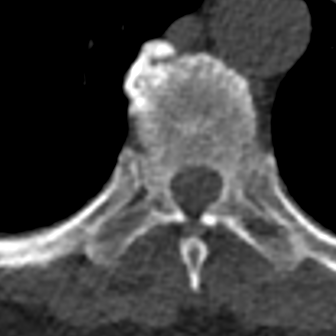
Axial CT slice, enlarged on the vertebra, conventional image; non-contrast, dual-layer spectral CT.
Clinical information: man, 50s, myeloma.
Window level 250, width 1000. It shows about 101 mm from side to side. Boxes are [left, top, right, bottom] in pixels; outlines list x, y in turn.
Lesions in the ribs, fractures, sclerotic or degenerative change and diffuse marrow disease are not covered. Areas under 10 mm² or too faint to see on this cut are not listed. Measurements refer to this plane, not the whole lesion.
Thoracic spine.
Levels in the slice: T7 and T8.
The vertebra's cross-section is at [86, 43, 300, 270].
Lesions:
No lytic lesion was outlined on this cut.